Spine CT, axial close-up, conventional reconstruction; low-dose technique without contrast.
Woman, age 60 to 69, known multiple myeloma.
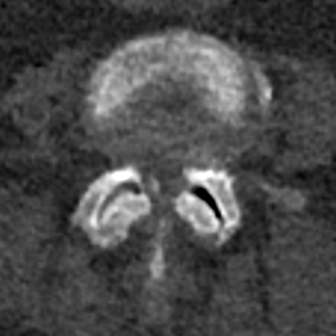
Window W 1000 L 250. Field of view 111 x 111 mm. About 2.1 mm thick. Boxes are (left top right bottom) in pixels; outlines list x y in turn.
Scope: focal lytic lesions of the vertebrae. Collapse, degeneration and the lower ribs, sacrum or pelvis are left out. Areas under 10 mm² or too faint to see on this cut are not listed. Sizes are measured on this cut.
Region: lumbar spine.
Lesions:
No lytic lesion is recorded on this cut.